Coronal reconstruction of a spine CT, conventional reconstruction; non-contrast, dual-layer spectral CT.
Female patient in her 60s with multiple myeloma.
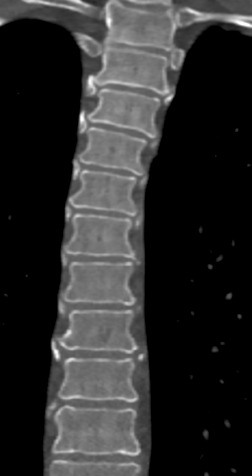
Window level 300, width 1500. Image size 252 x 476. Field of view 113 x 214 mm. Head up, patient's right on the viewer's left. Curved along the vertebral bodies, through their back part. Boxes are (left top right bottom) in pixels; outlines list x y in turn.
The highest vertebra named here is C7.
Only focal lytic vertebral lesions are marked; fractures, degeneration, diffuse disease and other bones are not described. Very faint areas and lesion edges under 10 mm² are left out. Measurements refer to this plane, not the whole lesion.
Vertebrae in view: C7 to T11.
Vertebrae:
C7: (125 0 170 5); T1: (105 0 175 50); T2: (97 45 168 94); T3: (89 89 159 136); T4: (80 127 146 174); T5: (71 170 135 215); T6: (67 213 133 258); T7: (64 262 133 304); T8: (60 310 135 352); T9: (58 357 138 401); T10: (54 406 140 454); T11: (50 461 140 475)
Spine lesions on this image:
No lytic lesion is recorded on this cut.